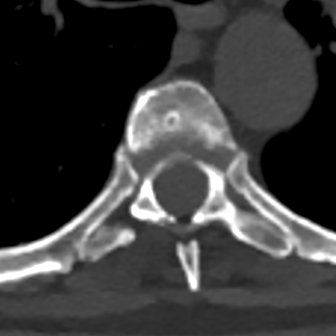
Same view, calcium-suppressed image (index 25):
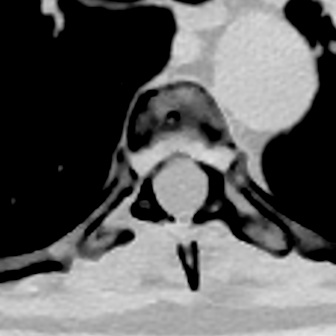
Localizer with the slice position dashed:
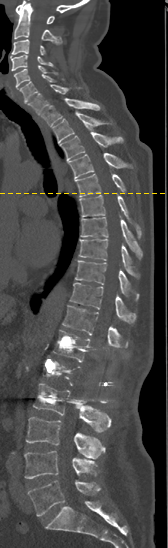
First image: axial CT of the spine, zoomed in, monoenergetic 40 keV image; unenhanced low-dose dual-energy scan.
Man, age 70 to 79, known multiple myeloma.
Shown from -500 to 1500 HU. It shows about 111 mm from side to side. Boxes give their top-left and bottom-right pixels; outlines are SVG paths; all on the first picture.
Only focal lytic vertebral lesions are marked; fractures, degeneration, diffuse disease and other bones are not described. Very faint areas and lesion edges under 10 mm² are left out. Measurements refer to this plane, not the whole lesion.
Levels in the slice: T5 and T6.
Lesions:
No focal lytic lesion is marked on this image.